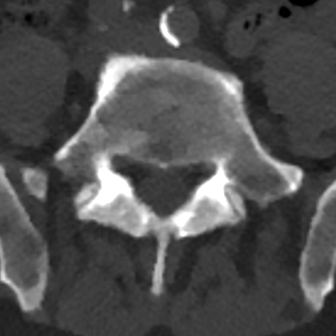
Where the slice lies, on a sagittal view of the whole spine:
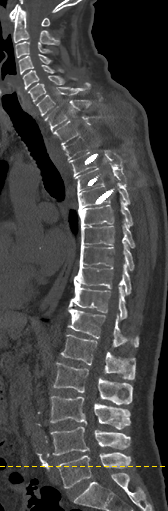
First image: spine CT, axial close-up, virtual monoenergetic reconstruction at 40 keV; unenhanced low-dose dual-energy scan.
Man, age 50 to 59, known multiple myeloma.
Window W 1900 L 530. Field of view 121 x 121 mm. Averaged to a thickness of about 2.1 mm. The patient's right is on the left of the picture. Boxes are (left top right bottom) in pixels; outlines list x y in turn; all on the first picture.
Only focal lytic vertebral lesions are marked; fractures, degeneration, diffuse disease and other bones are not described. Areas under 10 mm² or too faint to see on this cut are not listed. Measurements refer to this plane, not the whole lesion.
This is L5.
Findings:
| Finding | Size | Location |
|---|---|---|
| focal osteolytic lesion | 6 x 5 mm | (140 77 154 91) |